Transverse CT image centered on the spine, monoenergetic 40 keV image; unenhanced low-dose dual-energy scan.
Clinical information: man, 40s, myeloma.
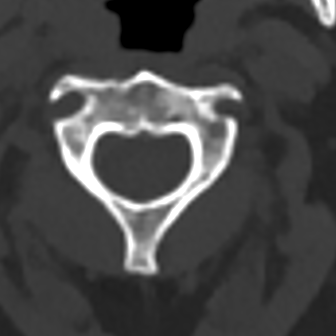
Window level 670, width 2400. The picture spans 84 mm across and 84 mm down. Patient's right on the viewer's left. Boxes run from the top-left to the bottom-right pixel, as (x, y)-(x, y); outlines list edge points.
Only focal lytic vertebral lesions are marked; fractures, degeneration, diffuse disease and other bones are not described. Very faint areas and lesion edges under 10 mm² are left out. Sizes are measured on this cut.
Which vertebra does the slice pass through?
Level: C2.
C2 lies at (50, 72)-(240, 273).
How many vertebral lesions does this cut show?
One osteolytic lesion.
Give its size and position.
0.8 x 0.4 cm osteolytic lesion, at (126, 83)-(157, 102).